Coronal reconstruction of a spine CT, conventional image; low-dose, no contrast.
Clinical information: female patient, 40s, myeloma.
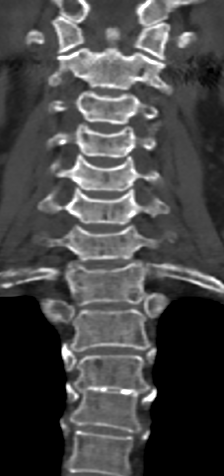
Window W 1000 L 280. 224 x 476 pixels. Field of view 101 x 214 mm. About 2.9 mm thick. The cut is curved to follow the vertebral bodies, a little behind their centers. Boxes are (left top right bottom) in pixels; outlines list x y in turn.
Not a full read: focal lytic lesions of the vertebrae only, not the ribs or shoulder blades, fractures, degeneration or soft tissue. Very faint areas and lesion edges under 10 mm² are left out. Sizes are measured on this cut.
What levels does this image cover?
Levels shown: C1 to T5.
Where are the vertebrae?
C1: (25 18 195 59)
C2: (49 28 171 92)
C3: (49 91 158 124)
C4: (46 124 154 157)
C5: (50 155 160 191)
C6: (38 188 169 224)
C7: (34 226 175 260)
T1: (66 261 145 305)
T2: (71 308 149 351)
T3: (77 355 147 396)
T4: (71 389 139 431)
T5: (66 432 132 475)
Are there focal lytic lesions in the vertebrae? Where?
- Lytic lesion, 6 x 3 mm, at (135 329 142 342).